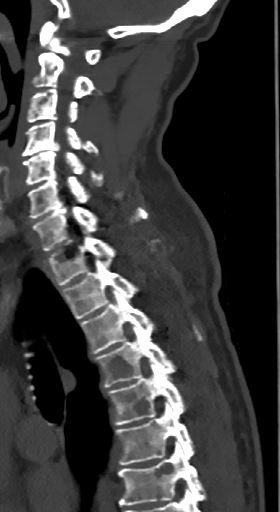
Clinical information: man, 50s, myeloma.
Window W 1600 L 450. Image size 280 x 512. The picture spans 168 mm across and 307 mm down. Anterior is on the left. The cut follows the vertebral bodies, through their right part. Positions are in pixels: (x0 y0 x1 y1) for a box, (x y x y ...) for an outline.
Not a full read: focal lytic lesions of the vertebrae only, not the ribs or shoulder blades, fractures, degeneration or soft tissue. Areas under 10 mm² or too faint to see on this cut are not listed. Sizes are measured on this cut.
Sagittal reconstruction of a spine CT, virtual monoenergetic reconstruction at 40 keV; unenhanced low-dose dual-energy scan.
The image shows C1 to T8.
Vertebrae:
C1: (40 22 99 64); C2: (33 53 94 97); C3: (27 89 76 121); C4: (24 122 97 155); C5: (24 152 102 184); C6: (28 176 86 218); C7: (33 207 146 250); T1: (48 238 114 285); T2: (61 261 135 318); T3: (81 294 151 353); T4: (95 328 174 386); T5: (108 365 184 424); T6: (117 404 193 464); T7: (120 443 203 504); T8: (125 490 200 511)
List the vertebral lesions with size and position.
- Lytic lesion, 0.6 x 0.3 cm, at (39 98 47 103).
- Lytic lesion, 0.4 x 0.3 cm, at (35 133 39 139).
- Lytic lesion, 0.5 x 0.3 cm, at (37 197 42 204).
- Lytic lesion, 1.0 x 0.8 cm, at (64 244 77 258).
- Lytic lesion, 0.6 x 0.5 cm, at (76 301 86 308).
- Lytic lesion, 0.8 x 0.5 cm, at (96 336 106 347).
- Lytic lesion, 1.6 x 1.3 cm, outline (116 355 120 355 132 367 133 371 130 376 115 379 107 370 109 362).
- Lytic lesion, 1.2 x 1.0 cm, seen as 2 separate areas, of which the first was measured, (133 397 149 415) and (125 391 136 401).
- Lytic lesion, 1.3 x 0.7 cm, at (154 463 174 477).